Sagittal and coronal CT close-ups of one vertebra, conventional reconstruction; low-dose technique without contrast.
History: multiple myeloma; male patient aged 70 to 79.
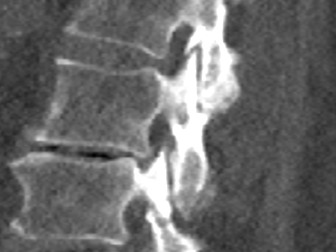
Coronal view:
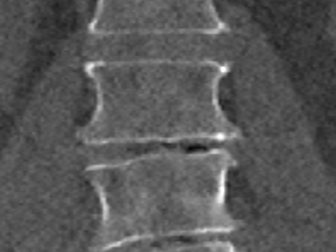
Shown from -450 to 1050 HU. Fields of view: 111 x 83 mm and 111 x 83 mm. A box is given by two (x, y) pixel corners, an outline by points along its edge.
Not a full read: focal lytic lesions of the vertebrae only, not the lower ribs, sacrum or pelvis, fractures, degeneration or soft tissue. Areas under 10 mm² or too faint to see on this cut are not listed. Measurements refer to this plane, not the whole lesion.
Region: lumbar spine.
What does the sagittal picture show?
| Label | Size on this cut | Position |
|---|---|---|
| osteolytic lesion | 6 x 5 mm | (100, 82)-(115, 98) |
| osteolytic lesion | 7 x 3 mm | (85, 182)-(100, 197) |
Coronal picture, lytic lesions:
| Label | Size on this cut | Position |
|---|---|---|
| osteolytic lesion | 6 x 5 mm | (189, 73)-(205, 90) |
| osteolytic lesion | 10 x 3 mm | (109, 172)-(119, 200) |
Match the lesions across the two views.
The lesion at (100, 82)-(115, 98) (sagittal) is the one at (189, 73)-(205, 90) (coronal): 5 mm front to back, 5 mm side to side, 6 mm tall.